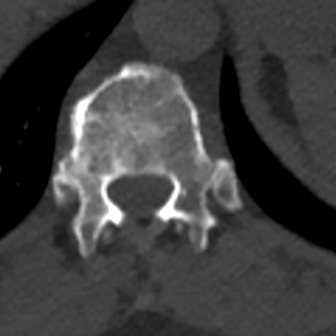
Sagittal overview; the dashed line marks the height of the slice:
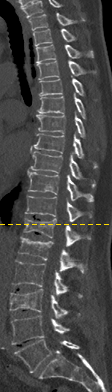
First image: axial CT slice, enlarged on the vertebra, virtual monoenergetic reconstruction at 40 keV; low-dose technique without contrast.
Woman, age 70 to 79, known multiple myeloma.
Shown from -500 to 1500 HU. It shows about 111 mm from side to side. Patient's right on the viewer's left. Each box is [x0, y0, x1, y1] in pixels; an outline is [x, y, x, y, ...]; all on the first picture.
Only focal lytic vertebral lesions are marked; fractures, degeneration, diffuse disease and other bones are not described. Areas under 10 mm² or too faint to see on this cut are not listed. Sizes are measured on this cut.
Level: T12.
The vertebra's cross-section is at [63, 64, 216, 256].
Recorded lesions:
8 mm focal lytic lesion, at [180, 188, 199, 209].
Summary: one focal lytic lesion.